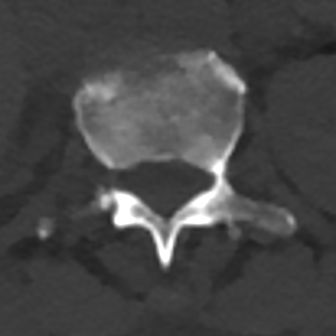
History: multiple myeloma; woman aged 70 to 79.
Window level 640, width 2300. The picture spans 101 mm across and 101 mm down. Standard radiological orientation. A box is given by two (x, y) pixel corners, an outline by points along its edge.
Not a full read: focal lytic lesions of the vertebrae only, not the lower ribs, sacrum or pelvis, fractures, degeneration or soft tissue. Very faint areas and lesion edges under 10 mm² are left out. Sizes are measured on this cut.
Axial CT of the spine, zoomed in, monoenergetic 40 keV image; unenhanced low-dose dual-energy scan.
Lumbar spine.
This is L1.
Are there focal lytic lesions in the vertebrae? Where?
No lytic lesion was outlined on this cut.